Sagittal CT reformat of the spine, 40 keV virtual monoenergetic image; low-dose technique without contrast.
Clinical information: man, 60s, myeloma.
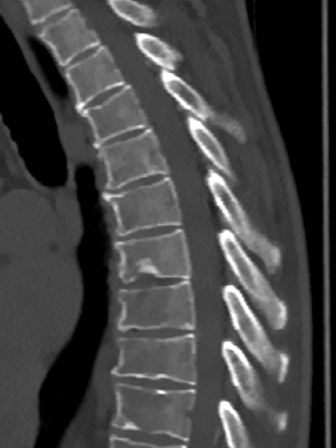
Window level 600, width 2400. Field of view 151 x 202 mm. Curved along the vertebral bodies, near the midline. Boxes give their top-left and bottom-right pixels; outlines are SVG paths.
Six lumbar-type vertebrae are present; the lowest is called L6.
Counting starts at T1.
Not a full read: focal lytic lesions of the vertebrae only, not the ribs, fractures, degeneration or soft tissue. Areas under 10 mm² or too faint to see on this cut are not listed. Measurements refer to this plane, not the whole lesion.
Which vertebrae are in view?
Vertebrae in view: T1 to T11.
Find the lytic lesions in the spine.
- 7 x 5 mm osteolytic lesion, at x1=134 y1=290 x2=146 y2=300.